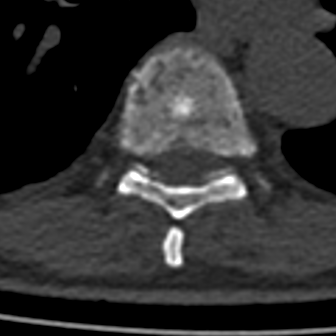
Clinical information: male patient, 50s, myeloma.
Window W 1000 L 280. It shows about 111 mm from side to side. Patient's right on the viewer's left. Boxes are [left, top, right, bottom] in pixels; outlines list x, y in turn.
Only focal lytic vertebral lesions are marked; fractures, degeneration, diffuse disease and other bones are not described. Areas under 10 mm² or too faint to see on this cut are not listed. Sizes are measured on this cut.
Axial CT slice, enlarged on the vertebra, standard (polyenergetic) image; unenhanced low-dose dual-energy scan.
Thoracic spine.
The vertebra's cross-section is at [119, 48, 247, 218].
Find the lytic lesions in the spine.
| Finding | Size | Location |
|---|---|---|
| focal osteolytic lesion | 5 x 3 mm | [136, 88, 144, 103] |